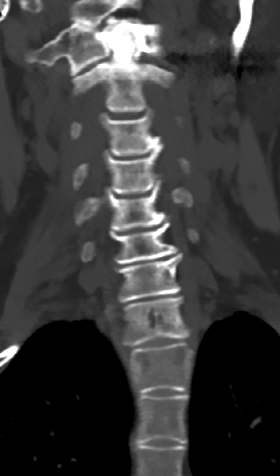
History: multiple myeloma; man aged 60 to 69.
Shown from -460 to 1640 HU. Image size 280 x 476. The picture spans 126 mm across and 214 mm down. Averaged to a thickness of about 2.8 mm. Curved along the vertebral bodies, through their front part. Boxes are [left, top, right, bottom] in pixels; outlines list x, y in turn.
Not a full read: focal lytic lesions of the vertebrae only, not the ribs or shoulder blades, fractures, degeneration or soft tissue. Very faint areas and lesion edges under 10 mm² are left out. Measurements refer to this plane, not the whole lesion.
Coronal reconstruction of a spine CT, virtual monoenergetic reconstruction at 40 keV; unenhanced low-dose dual-energy scan.
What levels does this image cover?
The image shows C1 to T4.
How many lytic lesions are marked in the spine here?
Four focal lytic lesions.
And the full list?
- 6 x 4 mm focal lytic lesion, at [117, 77, 129, 87].
- 5 x 4 mm focal lytic lesion, at [130, 213, 138, 221].
- 8 x 5 mm focal lytic lesion, at [134, 237, 148, 252].
- 8 x 2 mm focal lytic lesion, at [149, 311, 154, 327].